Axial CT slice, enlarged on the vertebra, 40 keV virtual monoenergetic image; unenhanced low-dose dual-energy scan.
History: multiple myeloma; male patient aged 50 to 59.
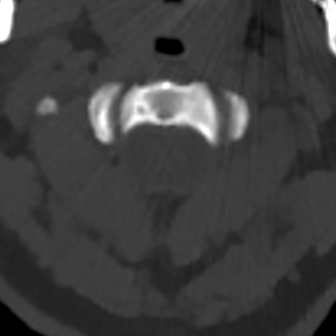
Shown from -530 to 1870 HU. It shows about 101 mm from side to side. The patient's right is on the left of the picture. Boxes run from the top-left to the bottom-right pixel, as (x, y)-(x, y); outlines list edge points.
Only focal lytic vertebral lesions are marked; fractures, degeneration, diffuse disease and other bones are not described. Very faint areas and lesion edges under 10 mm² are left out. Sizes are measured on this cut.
Levels in the slice: C1 and C2.
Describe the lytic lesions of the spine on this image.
No lytic lesion is recorded on this cut.